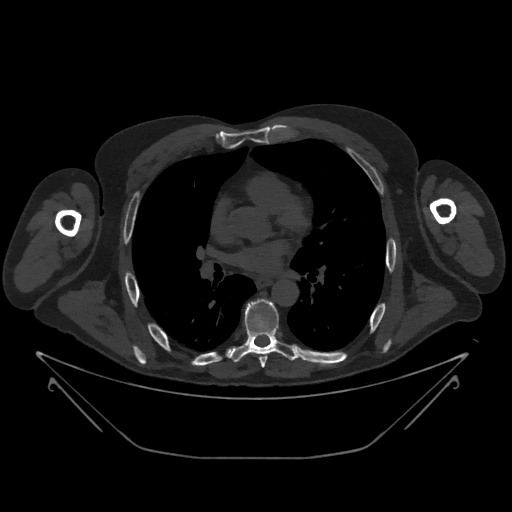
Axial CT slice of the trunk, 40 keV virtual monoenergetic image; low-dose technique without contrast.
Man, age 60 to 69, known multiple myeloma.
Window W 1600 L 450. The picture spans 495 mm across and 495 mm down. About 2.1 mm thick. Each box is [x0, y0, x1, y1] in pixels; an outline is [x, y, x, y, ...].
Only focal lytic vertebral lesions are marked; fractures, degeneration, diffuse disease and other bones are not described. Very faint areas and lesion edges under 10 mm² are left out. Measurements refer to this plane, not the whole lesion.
Thoracic spine.
The vertebra's cross-section is at [231, 299, 295, 361].
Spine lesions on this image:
No focal lytic lesion is marked on this image.